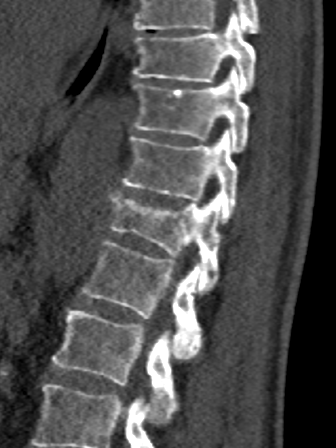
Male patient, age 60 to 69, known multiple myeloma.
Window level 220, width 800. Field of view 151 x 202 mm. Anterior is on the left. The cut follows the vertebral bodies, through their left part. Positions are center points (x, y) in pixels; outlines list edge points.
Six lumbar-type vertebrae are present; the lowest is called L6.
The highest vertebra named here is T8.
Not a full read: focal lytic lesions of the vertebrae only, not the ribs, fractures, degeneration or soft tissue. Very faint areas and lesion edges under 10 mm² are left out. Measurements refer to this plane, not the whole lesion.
Sagittal CT reformat of the spine, conventional reconstruction; low-dose, no contrast.
Levels shown: T8 to L3.
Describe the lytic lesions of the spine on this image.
No focal lytic lesion is marked on this image.